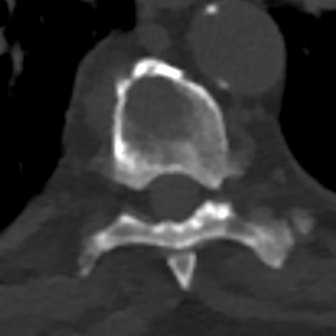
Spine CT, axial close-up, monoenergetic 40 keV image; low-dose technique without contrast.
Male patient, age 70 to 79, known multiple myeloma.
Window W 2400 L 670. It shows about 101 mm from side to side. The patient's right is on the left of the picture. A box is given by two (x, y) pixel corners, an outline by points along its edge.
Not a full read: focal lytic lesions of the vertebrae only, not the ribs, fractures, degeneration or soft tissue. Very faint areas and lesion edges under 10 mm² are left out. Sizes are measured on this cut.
The slice lies in the thoracic spine.
Levels in the slice: T7 and T8.
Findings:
[{"label": "focal osteolytic lesion", "size": "2.3 x 2.0 cm", "location": "outline (144, 76) (160, 76) (168, 80) (192, 104) (191, 111) (182, 118) (187, 137) (170, 139) (150, 134) (144, 147) (135, 137) (137, 126) (128, 120) (125, 103) (129, 89)"}]